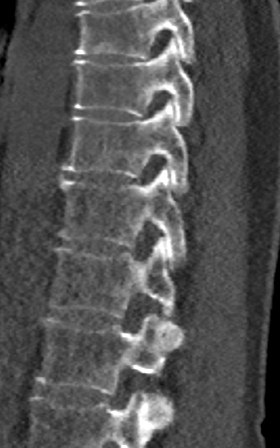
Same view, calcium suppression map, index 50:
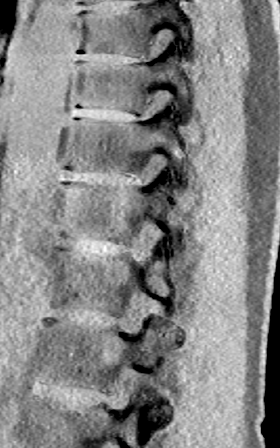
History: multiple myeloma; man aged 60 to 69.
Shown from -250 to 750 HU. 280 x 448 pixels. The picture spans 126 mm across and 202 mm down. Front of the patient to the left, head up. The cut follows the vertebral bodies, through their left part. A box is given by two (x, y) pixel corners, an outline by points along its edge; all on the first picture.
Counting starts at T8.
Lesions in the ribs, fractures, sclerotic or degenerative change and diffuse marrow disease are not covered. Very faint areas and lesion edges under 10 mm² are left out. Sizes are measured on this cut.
Top picture: sagittal CT reformat of the spine, standard (polyenergetic) image; non-contrast, dual-layer spectral CT.
Levels shown: T8 to L2.
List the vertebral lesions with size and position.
16 x 7 mm osteolytic lesion, at (73, 189)-(88, 222). Osteolytic lesion, 8 x 6 mm, at (56, 331)-(68, 345). 11 x 5 mm osteolytic lesion, seen as 2 separate areas, of which the first was measured, (50, 421)-(72, 432) and (37, 407)-(55, 419).
Summary: three osteolytic lesions. Largest: 16 x 7 mm.